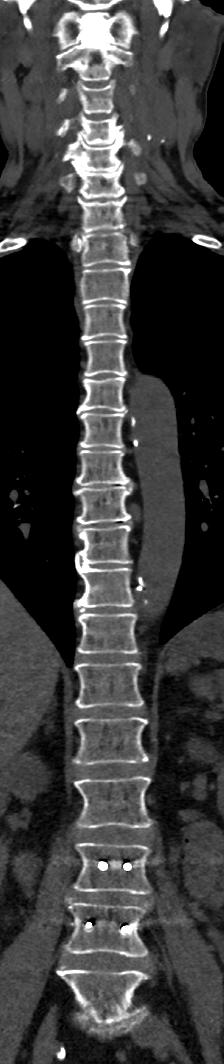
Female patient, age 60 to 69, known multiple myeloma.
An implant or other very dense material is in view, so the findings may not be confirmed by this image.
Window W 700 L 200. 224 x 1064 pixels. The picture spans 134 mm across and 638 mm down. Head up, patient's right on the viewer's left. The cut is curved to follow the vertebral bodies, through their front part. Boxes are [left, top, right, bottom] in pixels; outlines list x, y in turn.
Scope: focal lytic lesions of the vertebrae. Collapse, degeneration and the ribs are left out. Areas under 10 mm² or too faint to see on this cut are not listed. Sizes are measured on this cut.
Coronal reconstruction of a spine CT, conventional image; non-contrast, dual-layer spectral CT.
Vertebrae in view: C1 to L5.
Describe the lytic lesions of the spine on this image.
10 mm focal lytic lesion, at [89, 52, 101, 65]; attenuation near 20 HU.
8 mm focal lytic lesion, at [100, 179, 111, 187].
10 mm focal lytic lesion, at [103, 237, 118, 253]; attenuation near 80 HU.
6 mm focal lytic lesion, at [102, 418, 107, 427].
9 mm focal lytic lesion, at [94, 496, 105, 507].
6 mm focal lytic lesion, at [94, 532, 100, 542].
6 mm focal lytic lesion, at [86, 635, 93, 643].
7 mm focal lytic lesion, in 2 parts (size of the first), [124, 791, 132, 799] and [129, 785, 136, 790].